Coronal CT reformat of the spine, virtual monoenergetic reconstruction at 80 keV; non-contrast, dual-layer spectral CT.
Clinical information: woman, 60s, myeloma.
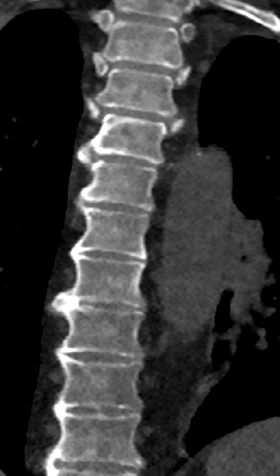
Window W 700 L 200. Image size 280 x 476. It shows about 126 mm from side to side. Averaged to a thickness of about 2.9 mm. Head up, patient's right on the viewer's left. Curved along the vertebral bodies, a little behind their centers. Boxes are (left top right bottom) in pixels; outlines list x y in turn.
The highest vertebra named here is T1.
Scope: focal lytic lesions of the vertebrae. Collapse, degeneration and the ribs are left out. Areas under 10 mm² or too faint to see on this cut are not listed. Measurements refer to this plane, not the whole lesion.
The image shows T1 to T11.
Lesions:
- Partly shown focal osteolytic lesion, at (178 0 188 9).
- 0.4 x 0.4 cm focal osteolytic lesion, at (115 395 123 403).
- 0.6 x 0.2 cm focal osteolytic lesion, at (124 428 129 440).